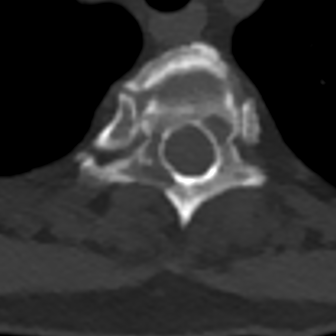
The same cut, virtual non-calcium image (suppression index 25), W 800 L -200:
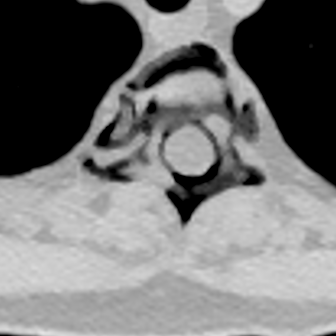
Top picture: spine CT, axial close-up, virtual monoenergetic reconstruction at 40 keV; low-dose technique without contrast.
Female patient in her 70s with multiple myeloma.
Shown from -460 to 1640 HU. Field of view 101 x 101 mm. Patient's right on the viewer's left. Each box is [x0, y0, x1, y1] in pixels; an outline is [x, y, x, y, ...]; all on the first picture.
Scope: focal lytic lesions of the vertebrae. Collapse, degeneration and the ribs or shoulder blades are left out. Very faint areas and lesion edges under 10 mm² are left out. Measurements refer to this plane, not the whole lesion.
The slice lies in the thoracic spine.
The vertebra's cross-section is at [96, 94, 261, 223].
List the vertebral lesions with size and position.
[{"label": "lytic lesion", "size": "18 mm", "location": "outline [153, 131, 161, 137, 157, 145, 157, 156, 173, 179, 170, 187, 166, 187, 156, 178, 142, 176, 142, 167, 152, 162, 151, 157, 145, 155, 145, 145, 150, 141]"},
{"label": "lytic lesion", "size": "9 mm", "location": "outline [208, 117, 215, 117, 226, 125, 232, 125, 232, 131, 229, 134, 224, 131, 222, 141, 219, 142, 205, 121]"}]